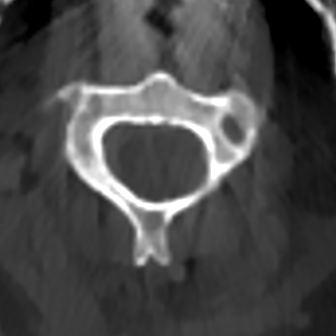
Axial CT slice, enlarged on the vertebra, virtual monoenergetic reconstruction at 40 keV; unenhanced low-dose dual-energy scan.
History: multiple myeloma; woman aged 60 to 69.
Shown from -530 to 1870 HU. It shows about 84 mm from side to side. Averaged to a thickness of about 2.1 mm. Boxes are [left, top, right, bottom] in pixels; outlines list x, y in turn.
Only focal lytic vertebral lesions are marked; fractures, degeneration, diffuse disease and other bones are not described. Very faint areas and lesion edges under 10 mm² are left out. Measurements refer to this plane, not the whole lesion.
This is C2.
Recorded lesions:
No lytic lesion is recorded on this cut.